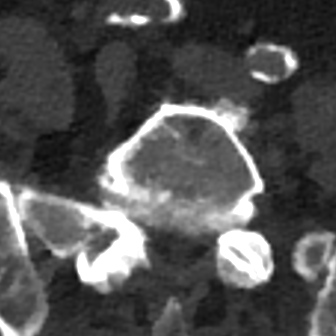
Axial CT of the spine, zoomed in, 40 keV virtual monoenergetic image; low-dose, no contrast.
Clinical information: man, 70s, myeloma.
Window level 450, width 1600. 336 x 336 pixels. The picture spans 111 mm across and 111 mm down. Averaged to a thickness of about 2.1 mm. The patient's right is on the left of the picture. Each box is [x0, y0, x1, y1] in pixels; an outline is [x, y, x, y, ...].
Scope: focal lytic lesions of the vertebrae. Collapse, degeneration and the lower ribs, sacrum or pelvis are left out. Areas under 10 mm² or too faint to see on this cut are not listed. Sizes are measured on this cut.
The slice lies in the lumbar spine.
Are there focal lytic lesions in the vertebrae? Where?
8 mm focal lytic lesion, at [185, 118, 204, 139].
In all, one focal lytic lesion on this image.